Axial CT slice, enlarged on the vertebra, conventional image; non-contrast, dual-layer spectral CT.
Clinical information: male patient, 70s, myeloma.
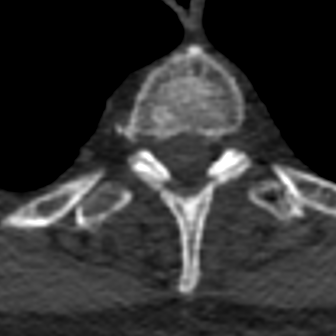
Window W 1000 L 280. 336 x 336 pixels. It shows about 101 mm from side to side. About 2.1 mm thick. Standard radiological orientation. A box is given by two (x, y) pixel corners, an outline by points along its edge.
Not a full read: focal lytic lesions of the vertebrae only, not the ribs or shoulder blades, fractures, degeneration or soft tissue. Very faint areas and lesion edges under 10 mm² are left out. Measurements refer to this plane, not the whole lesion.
Thoracic spine.
Spine lesions on this image:
No lytic lesion is recorded on this cut.